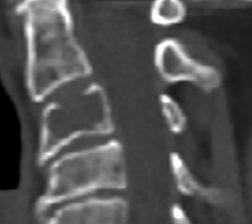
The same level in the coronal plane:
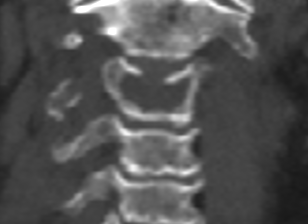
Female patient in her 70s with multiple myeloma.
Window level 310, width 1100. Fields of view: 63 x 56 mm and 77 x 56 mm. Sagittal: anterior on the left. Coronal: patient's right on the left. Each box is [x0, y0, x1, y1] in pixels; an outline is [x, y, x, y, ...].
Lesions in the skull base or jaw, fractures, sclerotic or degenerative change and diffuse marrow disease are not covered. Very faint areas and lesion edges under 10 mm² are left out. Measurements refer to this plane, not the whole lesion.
Two enlarged CT reformats of a vertebra, sagittal then coronal, standard (polyenergetic) image; unenhanced low-dose dual-energy scan.
Cervical spine.
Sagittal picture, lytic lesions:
Focal osteolytic lesion, 15 by 9 mm, at [51, 95, 102, 137]; attenuation near 50 HU.
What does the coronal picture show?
Focal osteolytic lesion, 6 by 4 mm, at [159, 2, 178, 22].
Focal osteolytic lesion, 17 by 9 mm, at [120, 76, 187, 111]; attenuation near 50 HU.
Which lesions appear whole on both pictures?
Sagittal [51, 95, 102, 137] matches coronal [120, 76, 187, 111]; AP 13 mm, transverse 17 mm, craniocaudal 11 mm.